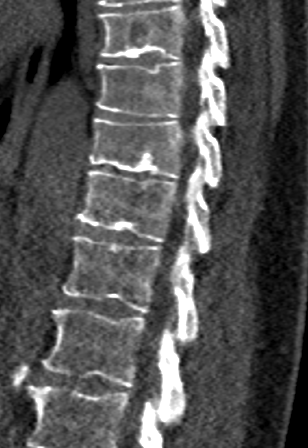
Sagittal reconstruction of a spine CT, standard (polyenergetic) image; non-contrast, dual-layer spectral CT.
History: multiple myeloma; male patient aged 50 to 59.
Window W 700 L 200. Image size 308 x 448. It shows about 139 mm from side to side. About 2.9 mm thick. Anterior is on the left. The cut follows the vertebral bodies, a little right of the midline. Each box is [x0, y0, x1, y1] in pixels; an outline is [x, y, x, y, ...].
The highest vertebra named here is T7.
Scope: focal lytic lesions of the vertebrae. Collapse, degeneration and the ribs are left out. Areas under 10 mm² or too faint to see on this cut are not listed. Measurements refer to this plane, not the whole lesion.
Vertebrae in view: T7 to L2.
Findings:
Osteolytic lesion, 12 x 7 mm, seen as 2 separate areas, of which the first was measured, [130, 20, 146, 44] and [114, 39, 123, 48]; mean about 60 HU.
In all, one osteolytic lesion on this image.